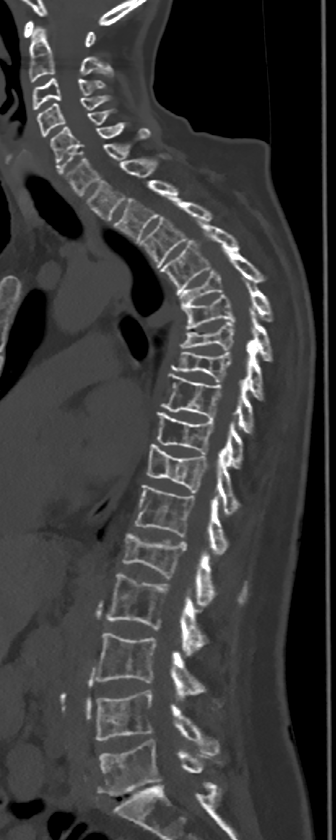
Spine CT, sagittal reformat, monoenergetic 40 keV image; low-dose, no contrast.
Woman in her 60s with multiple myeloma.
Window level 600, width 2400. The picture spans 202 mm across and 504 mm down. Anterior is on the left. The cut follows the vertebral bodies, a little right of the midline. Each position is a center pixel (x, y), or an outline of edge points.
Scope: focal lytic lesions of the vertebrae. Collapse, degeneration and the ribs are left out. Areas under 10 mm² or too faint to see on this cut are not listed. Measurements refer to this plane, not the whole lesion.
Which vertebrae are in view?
The image shows C1 to L5.
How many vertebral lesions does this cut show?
21 focal osteolytic lesions.
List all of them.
- Focal osteolytic lesion, 0.9 x 0.7 cm, seen as 2 separate areas, of which the first was measured, center (42, 61) and center (40, 50).
- Focal osteolytic lesion, 1.4 x 0.6 cm, at center (46, 92).
- Focal osteolytic lesion, 0.8 x 0.5 cm, seen as 2 separate areas, of which the first was measured, center (87, 174) and center (76, 177).
- Focal osteolytic lesion, 0.6 x 0.4 cm, at center (95, 202).
- Focal osteolytic lesion, 0.6 x 0.3 cm, at center (138, 216).
- Focal osteolytic lesion, 0.7 x 0.4 cm, seen as 2 separate areas, of which the first was measured, center (168, 232) and center (159, 252).
- Focal osteolytic lesion, 1.2 x 0.6 cm, seen as 2 separate areas, of which the first was measured, center (179, 269) and center (193, 258).
- Focal osteolytic lesion, 0.9 x 0.6 cm, seen as 2 separate areas, of which the first was measured, center (199, 314) and center (223, 303).
- Focal osteolytic lesion, 0.5 x 0.3 cm, at center (198, 339).
- Focal osteolytic lesion, 0.5 x 0.4 cm, at center (224, 334).
- Focal osteolytic lesion, 0.7 x 0.6 cm, seen as 3 separate areas, of which the first was measured, center (203, 363), center (216, 366) and center (191, 361).
- Focal osteolytic lesion, 1.8 x 1.2 cm, seen as 2 separate areas, of which the first was measured, center (183, 394) and center (208, 400).
- Focal osteolytic lesion, 1.6 x 1.2 cm, seen as 3 separate areas, of which the first was measured, center (172, 431), center (192, 432) and center (198, 444).
- Focal osteolytic lesion, 0.8 x 0.7 cm, at center (159, 467).
- Focal osteolytic lesion, 2.0 x 1.0 cm, seen as 2 separate areas, of which the first was measured, outline (147, 491) (156, 494) (160, 502) (158, 507) (153, 510) (153, 522) (142, 523) (142, 515) (146, 512) (152, 511) (148, 507) (150, 502) (148, 500) (147, 501) and center (174, 509).
- Focal osteolytic lesion, 0.7 x 0.5 cm, at center (142, 552).
- Focal osteolytic lesion, 1.7 x 1.2 cm, seen as 4 separate areas, of which the first was measured, center (139, 603), center (155, 610), center (125, 587) and center (120, 609).
- Focal osteolytic lesion, 2.4 x 1.5 cm, outline (113, 638) (116, 639) (119, 643) (119, 647) (110, 654) (110, 659) (111, 660) (114, 657) (114, 654) (123, 655) (126, 653) (127, 658) (124, 663) (125, 672) (101, 676) (102, 666) (106, 658) (106, 651) (108, 649) (112, 649) (111, 639).
- Focal osteolytic lesion, 2.1 x 1.1 cm, seen as 3 separate areas, of which the first was measured, center (126, 715), center (144, 713) and center (107, 729).
- Focal osteolytic lesion, 1.3 x 0.8 cm, at center (113, 774).
- Focal osteolytic lesion, 1.5 x 0.8 cm, at center (143, 758).